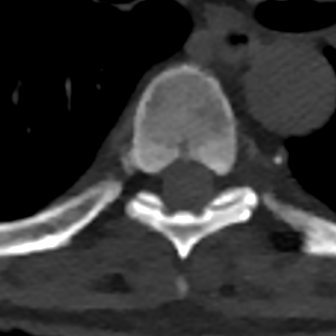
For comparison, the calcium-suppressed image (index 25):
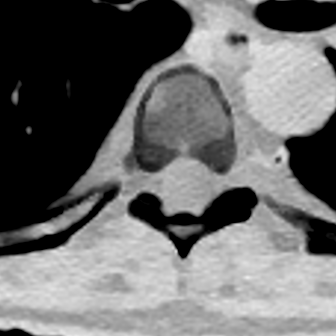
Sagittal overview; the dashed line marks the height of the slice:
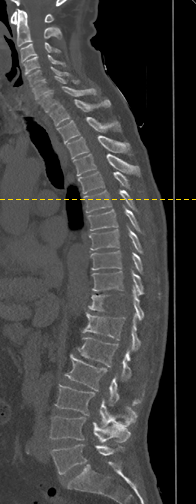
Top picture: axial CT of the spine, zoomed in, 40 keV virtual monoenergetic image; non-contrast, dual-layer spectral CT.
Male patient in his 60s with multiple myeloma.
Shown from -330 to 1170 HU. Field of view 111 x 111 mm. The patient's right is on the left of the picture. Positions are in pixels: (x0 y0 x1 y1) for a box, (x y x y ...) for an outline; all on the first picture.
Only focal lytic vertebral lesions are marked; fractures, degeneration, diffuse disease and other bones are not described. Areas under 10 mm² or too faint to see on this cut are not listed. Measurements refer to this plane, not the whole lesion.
Levels in the slice: T6 and T7.
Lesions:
13 x 9 mm focal osteolytic lesion, at (196 97 226 133).
Summary: one focal osteolytic lesion.